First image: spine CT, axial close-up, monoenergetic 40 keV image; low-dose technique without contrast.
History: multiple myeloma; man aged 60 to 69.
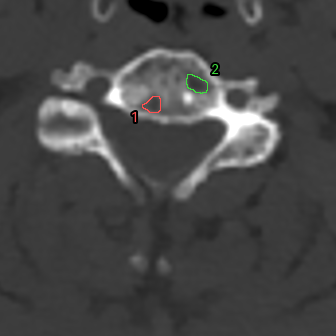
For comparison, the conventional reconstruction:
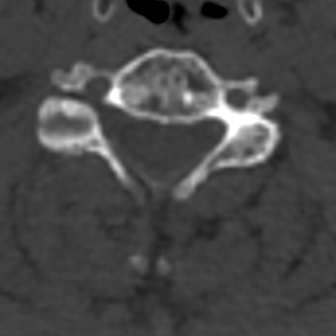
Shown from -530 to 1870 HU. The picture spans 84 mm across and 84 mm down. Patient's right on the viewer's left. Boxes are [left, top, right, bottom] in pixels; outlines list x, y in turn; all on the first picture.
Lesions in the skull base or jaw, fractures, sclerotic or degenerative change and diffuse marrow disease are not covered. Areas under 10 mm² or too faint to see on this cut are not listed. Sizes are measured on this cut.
The slice lies in the cervical spine.
Levels in the slice: C4 and C5.
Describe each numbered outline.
1. 4 by 3 mm focal lytic lesion, at [143, 97, 159, 111].
2. 6 by 3 mm focal lytic lesion, at [187, 75, 206, 92].